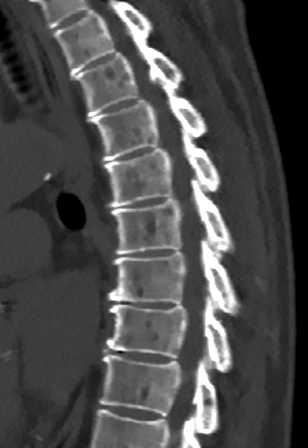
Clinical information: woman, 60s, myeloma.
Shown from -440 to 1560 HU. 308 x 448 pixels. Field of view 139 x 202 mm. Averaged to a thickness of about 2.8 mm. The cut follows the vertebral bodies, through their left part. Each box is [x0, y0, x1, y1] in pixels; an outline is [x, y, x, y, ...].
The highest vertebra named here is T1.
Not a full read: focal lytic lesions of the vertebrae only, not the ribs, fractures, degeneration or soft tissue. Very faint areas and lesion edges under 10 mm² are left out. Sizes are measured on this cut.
Sagittal reconstruction of a spine CT, 40 keV virtual monoenergetic image; low-dose, no contrast.
Vertebrae in view: T1 to T10.
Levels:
T1: [29, 0, 86, 27]; T2: [56, 2, 149, 73]; T3: [73, 33, 181, 115]; T4: [91, 91, 205, 159]; T5: [106, 133, 219, 205]; T6: [112, 180, 231, 253]; T7: [108, 242, 238, 313]; T8: [107, 303, 231, 372]; T9: [99, 356, 217, 433]; T10: [91, 409, 200, 447]
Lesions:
5 mm lytic lesion, at [135, 181, 144, 189]. Lytic lesion, 9 mm, at [145, 216, 154, 236]. Lytic lesion, 12 mm, at [132, 269, 142, 295]. Lytic lesion, 6 mm, at [141, 387, 148, 398].
In all, four lytic lesions on this image. The largest measures 12 mm.